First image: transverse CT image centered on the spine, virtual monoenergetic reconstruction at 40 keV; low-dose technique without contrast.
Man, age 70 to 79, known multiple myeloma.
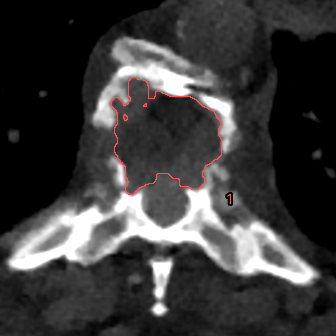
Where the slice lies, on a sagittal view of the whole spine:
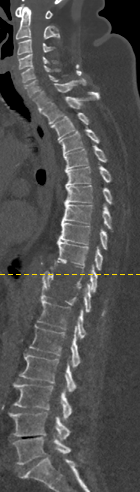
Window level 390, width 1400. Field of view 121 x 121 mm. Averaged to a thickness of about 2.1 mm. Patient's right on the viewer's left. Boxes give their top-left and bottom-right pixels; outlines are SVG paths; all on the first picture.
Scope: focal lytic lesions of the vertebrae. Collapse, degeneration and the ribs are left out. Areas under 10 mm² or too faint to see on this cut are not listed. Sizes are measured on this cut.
Levels in the slice: T9, T10 and T11.
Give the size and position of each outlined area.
1. 46 by 39 mm focal osteolytic lesion, outline M132 78L146 83L148 99L158 91L189 97L219 121L220 154L204 165L197 188L157 172L152 182L132 193L126 190V166L115 151L118 112L112 101L129 103Z.